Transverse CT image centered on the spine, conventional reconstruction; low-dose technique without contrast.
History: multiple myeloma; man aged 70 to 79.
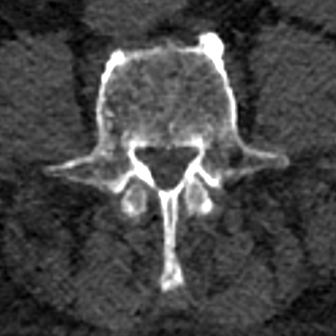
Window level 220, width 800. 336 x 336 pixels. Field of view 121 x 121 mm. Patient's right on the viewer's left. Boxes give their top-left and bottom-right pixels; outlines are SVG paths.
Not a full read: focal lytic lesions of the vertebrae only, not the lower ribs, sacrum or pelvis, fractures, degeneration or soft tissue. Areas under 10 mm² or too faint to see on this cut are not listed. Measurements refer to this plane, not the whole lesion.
Lumbar spine.
Vertebra: x1=49 y1=33 x2=287 y2=289.
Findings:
- 6 mm osteolytic lesion, at x1=229 y1=152 x2=241 y2=165.